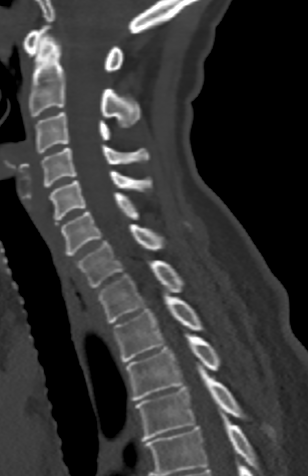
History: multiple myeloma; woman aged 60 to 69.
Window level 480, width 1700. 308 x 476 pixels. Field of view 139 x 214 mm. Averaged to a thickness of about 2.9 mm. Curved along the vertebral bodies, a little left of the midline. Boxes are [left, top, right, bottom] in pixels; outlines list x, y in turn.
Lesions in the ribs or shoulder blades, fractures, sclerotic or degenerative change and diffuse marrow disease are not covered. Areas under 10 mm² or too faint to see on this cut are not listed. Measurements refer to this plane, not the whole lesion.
Sagittal reconstruction of a spine CT, standard (polyenergetic) image; low-dose, no contrast.
Levels shown: C1 to T6.
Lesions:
No focal lytic lesion is marked on this image.